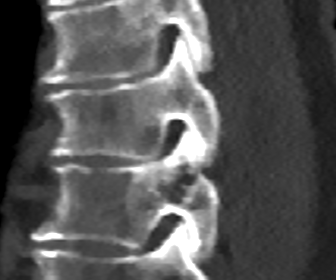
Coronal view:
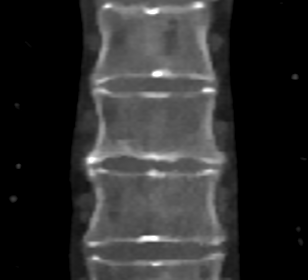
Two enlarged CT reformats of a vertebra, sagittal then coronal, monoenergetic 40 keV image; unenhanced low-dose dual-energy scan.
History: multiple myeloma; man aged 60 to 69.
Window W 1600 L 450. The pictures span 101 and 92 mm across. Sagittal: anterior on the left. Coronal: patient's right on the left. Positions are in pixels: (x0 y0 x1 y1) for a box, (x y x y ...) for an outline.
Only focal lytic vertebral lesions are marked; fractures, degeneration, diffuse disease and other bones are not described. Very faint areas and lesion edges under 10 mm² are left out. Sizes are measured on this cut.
Thoracic spine.
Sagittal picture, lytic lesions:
| Label | Size on this cut | Position |
|---|---|---|
| focal osteolytic lesion | 8 by 5 mm | (101 96 118 122) |
| focal osteolytic lesion | 6 by 5 mm | (142 128 158 145) |
| focal osteolytic lesion | 10 by 6 mm | outline (183 176 190 176 191 179 180 186 182 191 178 202 173 202 161 188 171 186) |
| focal osteolytic lesion | partly shown | (82 264 135 279) |
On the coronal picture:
| Label | Size on this cut | Position |
|---|---|---|
| focal osteolytic lesion | 11 by 5 mm | outline (107 10 117 14 120 17 119 24 126 28 126 40 123 44 112 44 115 20 106 12) |
| focal osteolytic lesion | 8 by 3 mm | (165 30 175 54) |
| focal osteolytic lesion | 8 by 5 mm | (102 98 117 125) |
| focal osteolytic lesion | partly shown | (97 268 114 279) |
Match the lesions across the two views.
The lesion at (101 96 118 122) (sagittal) is the one at (102 98 117 125) (coronal): 5 mm front to back, 5 mm side to side, 8 mm tall.